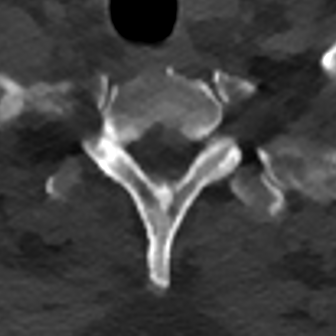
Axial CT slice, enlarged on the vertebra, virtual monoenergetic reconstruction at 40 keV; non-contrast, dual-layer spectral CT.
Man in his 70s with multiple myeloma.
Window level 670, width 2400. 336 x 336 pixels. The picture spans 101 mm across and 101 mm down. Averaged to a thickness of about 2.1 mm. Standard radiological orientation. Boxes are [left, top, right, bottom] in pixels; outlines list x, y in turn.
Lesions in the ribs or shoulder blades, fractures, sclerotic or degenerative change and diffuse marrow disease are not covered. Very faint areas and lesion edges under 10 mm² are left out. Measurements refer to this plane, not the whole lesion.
Region: thoracic spine.
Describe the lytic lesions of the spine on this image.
No lytic lesion was outlined on this cut.